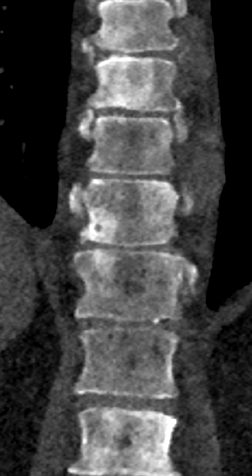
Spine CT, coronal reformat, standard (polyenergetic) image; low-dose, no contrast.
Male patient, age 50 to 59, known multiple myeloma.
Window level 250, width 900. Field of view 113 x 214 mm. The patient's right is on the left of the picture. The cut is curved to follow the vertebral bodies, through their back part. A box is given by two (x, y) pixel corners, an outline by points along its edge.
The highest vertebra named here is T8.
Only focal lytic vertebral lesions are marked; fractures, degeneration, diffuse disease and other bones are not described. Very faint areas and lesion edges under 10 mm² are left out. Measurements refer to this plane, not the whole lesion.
Vertebrae in view: T8 to L2.
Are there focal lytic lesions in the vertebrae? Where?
No lytic lesion was outlined on this cut.